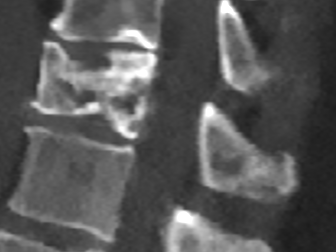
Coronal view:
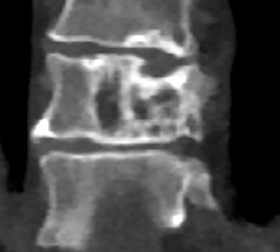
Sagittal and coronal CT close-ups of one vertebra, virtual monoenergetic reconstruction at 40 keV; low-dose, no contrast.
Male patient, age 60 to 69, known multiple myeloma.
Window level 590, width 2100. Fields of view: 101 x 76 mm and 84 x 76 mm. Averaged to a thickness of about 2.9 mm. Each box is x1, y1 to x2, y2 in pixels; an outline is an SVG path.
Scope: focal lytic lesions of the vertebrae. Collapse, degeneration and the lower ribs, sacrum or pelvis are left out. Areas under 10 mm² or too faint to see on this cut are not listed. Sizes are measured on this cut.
Region: thoracic and lumbar spine.
The pictures are centered on T11. Neighbors in view: T10, T12 and L1.
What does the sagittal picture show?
10 x 6 mm lytic lesion, outline M66 83L71 85L76 96L88 91L94 93V98L77 105L70 95L63 92L62 85Z.
6 x 5 mm lytic lesion, at x1=119 y1=96 x2=137 y2=113.
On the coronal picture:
- Partly shown lytic lesion, at x1=155 y1=0 x2=179 y2=20.
- 15 x 7 mm lytic lesion, at x1=95 y1=79 x2=119 y2=128.
- 6 x 4 mm lytic lesion, at x1=134 y1=102 x2=146 y2=118.
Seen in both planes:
The lesion at x1=119 y1=96 x2=137 y2=113 (sagittal) is the one at x1=134 y1=102 x2=146 y2=118 (coronal).